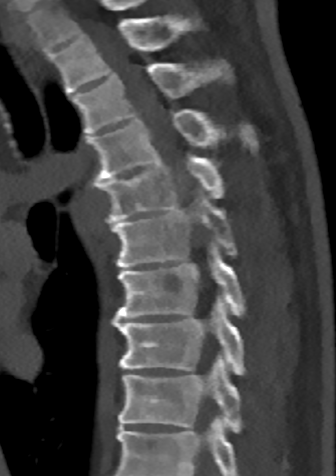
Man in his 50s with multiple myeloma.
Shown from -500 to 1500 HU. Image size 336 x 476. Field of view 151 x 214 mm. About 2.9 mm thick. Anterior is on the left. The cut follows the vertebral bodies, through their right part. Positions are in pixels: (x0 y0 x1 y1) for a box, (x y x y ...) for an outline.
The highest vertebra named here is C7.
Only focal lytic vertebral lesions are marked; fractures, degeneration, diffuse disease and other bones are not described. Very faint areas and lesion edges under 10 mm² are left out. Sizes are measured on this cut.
Sagittal reconstruction of a spine CT, 40 keV virtual monoenergetic image; non-contrast, dual-layer spectral CT.
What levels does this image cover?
The image shows C7 to T10.
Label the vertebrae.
C7: (14 0 38 10); T1: (29 0 144 51); T2: (48 16 200 92); T3: (72 60 232 132); T4: (88 109 256 180); T5: (98 155 223 220); T6: (113 197 234 266); T7: (116 246 245 317); T8: (116 301 243 374); T9: (118 358 241 432); T10: (116 418 236 475)
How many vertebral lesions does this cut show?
One osteolytic lesion.
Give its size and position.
- Osteolytic lesion, 10 mm, at (163 274 179 292).